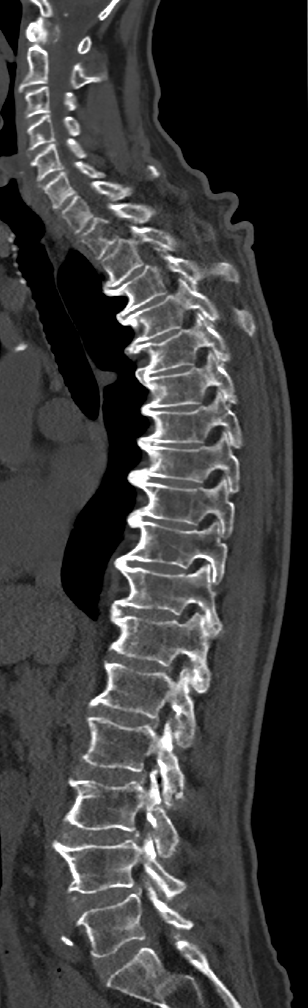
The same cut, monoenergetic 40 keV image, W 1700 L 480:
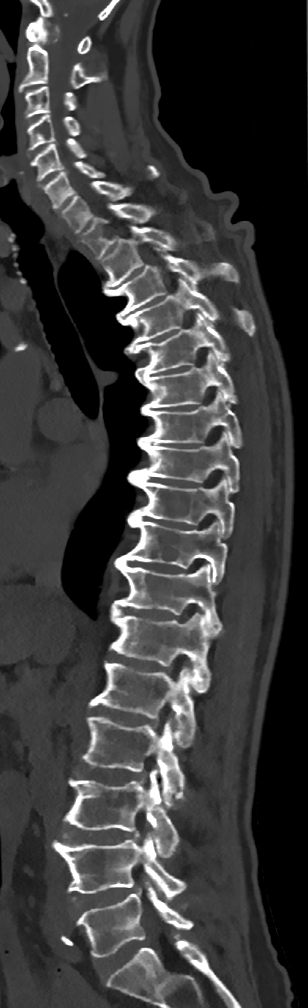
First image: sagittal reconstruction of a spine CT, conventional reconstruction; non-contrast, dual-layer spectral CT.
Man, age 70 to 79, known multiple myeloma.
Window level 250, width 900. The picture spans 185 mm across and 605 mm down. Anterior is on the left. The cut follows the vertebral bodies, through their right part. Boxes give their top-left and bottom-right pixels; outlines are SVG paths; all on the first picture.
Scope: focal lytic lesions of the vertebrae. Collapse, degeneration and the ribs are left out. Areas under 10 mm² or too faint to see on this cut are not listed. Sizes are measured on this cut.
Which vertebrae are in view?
Vertebrae in view: C1 to L5.
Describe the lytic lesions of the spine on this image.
Osteolytic lesion, 11 by 9 mm, at x1=35 y1=122 x2=50 y2=139.
Osteolytic lesion, 12 by 9 mm, at x1=161 y1=546 x2=177 y2=560.